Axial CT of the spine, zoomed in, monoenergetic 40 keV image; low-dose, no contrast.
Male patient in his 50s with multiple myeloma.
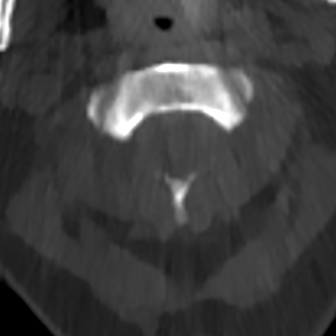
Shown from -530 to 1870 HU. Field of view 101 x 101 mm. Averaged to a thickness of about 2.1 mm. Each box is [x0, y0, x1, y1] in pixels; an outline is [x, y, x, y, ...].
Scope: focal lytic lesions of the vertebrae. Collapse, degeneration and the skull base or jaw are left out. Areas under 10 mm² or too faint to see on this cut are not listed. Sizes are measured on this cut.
The slice cuts parts of C1 and C2.
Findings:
No lytic lesion is recorded on this cut.